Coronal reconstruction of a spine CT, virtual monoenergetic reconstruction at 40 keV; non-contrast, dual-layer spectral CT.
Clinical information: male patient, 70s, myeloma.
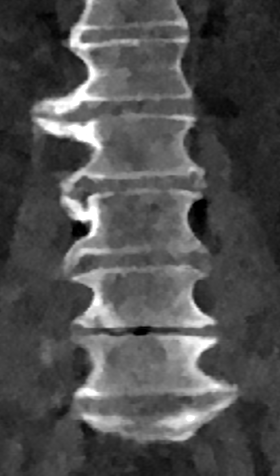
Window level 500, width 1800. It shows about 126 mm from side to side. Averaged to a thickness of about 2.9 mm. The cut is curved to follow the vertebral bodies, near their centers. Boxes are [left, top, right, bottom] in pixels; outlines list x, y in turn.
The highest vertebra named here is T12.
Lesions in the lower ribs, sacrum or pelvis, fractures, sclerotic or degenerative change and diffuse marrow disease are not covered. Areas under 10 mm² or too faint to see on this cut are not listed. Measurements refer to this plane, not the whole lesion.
Vertebrae in view: T12 to L5.
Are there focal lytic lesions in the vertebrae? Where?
Osteolytic lesion, partly visible, outline [136, 0, 151, 0, 151, 2, 147, 2, 145, 5, 141, 5, 139, 8, 135, 10, 134, 13, 136, 14, 135, 16, 137, 18, 133, 21, 125, 21, 126, 18, 118, 9, 119, 6, 117, 3, 119, 2, 120, 7, 140, 6, 141, 5].